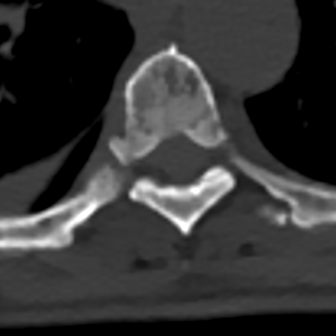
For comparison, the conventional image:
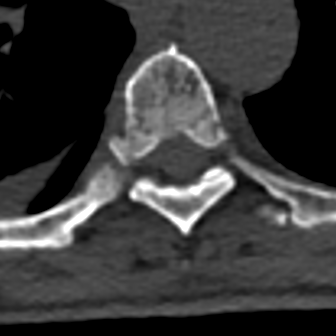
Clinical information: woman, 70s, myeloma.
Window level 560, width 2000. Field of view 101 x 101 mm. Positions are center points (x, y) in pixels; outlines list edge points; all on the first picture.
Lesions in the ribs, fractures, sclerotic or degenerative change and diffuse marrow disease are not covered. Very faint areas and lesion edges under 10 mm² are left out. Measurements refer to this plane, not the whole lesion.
Top picture: axial CT of the spine, zoomed in, virtual monoenergetic reconstruction at 40 keV; non-contrast, dual-layer spectral CT.
Thoracic spine.
Levels in the slice: T5 and T6.
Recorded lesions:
- Osteolytic lesion, 9 by 4 mm, seen as 2 separate areas, of which the first was measured, center (171, 81) and center (190, 82).